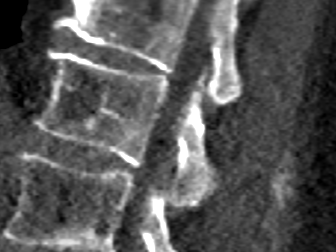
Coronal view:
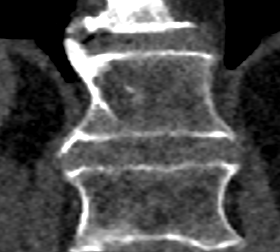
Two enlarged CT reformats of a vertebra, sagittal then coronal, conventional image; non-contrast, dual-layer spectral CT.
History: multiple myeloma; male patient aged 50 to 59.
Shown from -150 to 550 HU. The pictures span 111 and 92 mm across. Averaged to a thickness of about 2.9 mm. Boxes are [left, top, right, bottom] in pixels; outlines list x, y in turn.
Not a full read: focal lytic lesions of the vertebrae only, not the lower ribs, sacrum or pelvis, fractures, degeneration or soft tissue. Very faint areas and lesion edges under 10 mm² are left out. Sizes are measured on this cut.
The pictures show the thoracic and lumbar spine.
The pictures are centered on L1. Neighbors in view: T12 and L2.
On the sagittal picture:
Lytic lesion, partly visible, at [147, 0, 162, 21].
Lytic lesion, 1.9 x 1.3 cm, at [60, 64, 100, 121].
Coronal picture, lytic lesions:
- Lytic lesion, 2.0 x 1.2 cm, seen as 2 separate areas, of which the first was measured, [100, 61, 137, 119] and [139, 76, 158, 101].